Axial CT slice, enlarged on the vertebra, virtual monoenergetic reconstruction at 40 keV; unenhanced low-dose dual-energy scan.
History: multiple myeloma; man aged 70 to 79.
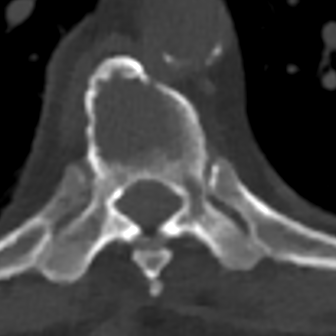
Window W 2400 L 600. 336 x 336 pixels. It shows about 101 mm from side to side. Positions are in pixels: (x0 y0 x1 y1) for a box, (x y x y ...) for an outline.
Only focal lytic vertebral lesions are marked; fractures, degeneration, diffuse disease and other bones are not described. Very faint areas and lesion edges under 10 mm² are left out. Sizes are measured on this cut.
Thoracic spine.
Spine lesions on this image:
Lytic lesion, 32 by 25 mm, outline (114 73 151 85 178 115 182 146 178 158 171 158 167 149 158 146 124 162 109 161 102 155 95 141 95 99 102 82). 5 by 3 mm lytic lesion, at (186 182 198 196).
Total: two lytic lesions. The largest measures 32 by 25 mm.